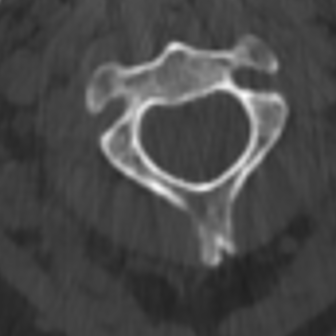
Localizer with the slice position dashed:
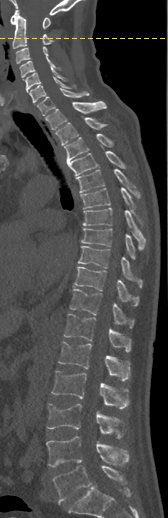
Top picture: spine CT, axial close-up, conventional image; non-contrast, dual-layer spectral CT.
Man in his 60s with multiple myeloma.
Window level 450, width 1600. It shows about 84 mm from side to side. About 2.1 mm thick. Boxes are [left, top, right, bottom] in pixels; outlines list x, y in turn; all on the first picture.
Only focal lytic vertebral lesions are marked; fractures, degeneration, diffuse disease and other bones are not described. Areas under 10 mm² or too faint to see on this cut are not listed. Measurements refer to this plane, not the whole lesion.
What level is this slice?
The slice passes through C2.
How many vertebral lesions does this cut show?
No focal lytic lesion is marked on this image.